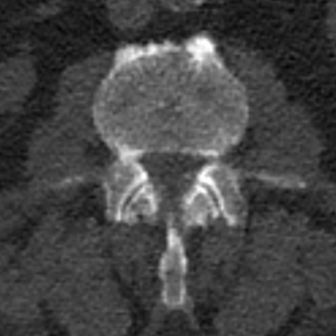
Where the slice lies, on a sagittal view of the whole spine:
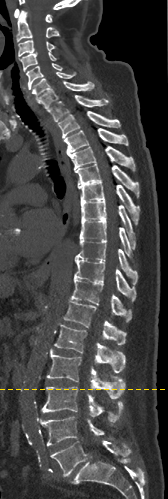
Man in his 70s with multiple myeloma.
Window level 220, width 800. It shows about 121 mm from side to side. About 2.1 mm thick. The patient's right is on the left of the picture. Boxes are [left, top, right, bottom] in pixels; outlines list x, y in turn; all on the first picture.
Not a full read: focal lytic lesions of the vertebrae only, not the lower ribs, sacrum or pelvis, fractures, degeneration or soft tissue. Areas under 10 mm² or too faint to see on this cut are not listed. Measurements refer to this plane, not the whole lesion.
Top picture: axial CT of the spine, zoomed in, 120 keV virtual monoenergetic image; low-dose technique without contrast.
The slice cuts parts of L2 and L3.
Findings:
No lytic lesion was outlined on this cut.